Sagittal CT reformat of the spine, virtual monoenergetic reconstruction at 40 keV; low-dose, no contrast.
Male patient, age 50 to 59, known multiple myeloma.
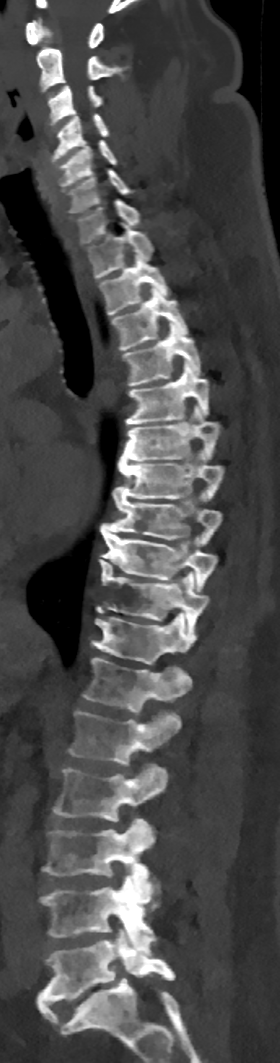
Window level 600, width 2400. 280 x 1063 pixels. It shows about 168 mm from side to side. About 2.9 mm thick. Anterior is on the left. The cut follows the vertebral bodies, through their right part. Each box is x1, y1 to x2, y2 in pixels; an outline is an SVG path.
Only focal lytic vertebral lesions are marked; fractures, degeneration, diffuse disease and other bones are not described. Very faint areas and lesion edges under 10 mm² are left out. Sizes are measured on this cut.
Levels shown: C1 to L5.
Levels:
C1: x1=26 y1=21 x2=102 y2=47
C2: x1=36 y1=48 x2=121 y2=91
C3: x1=48 y1=85 x2=100 y2=122
C4: x1=53 y1=114 x2=107 y2=159
C5: x1=59 y1=140 x2=116 y2=186
C6: x1=63 y1=169 x2=129 y2=212
C7: x1=76 y1=200 x2=139 y2=244
T1: x1=86 y1=224 x2=152 y2=277
T2: x1=99 y1=255 x2=168 y2=314
T3: x1=112 y1=288 x2=186 y2=349
T4: x1=123 y1=323 x2=201 y2=384
T5: x1=126 y1=363 x2=209 y2=423
T6: x1=123 y1=407 x2=219 y2=460
T7: x1=117 y1=452 x2=223 y2=498
T8: x1=103 y1=488 x2=221 y2=544
T9: x1=101 y1=527 x2=217 y2=590
T10: x1=96 y1=560 x2=209 y2=634
T11: x1=91 y1=613 x2=196 y2=664
T12: x1=82 y1=658 x2=191 y2=712
L1: x1=69 y1=712 x2=180 y2=765
L2: x1=53 y1=764 x2=167 y2=821
L3: x1=41 y1=818 x2=154 y2=903
L4: x1=39 y1=876 x2=157 y2=953
L5: x1=39 y1=930 x2=173 y2=1001
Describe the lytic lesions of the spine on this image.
| Label | Size on this cut | Position |
|---|---|---|
| osteolytic lesion | 1.0 x 0.4 cm | x1=96 y1=248 x2=109 y2=259 |
| osteolytic lesion | 0.5 x 0.3 cm | x1=140 y1=321 x2=146 y2=327 |
| osteolytic lesion | 0.6 x 0.3 cm | x1=144 y1=353 x2=152 y2=360 |
| osteolytic lesion | 0.8 x 0.6 cm | x1=135 y1=520 x2=147 y2=530 |
| osteolytic lesion | 2.6 x 1.4 cm | x1=106 y1=583 x2=146 y2=607 |
| osteolytic lesion | 0.7 x 0.4 cm | x1=108 y1=688 x2=115 y2=696 |
| osteolytic lesion | 1.2 x 0.9 cm | x1=116 y1=669 x2=134 y2=685 |
| osteolytic lesion | 1.0 x 0.6 cm | x1=62 y1=796 x2=71 y2=812 |
| osteolytic lesion | 2.2 x 1.4 cm | x1=61 y1=836 x2=96 y2=858 |
| osteolytic lesion | 1.8 x 1.2 cm | x1=57 y1=902 x2=79 y2=925 |